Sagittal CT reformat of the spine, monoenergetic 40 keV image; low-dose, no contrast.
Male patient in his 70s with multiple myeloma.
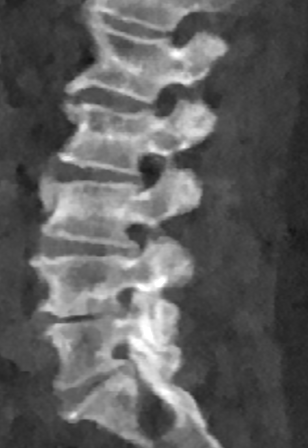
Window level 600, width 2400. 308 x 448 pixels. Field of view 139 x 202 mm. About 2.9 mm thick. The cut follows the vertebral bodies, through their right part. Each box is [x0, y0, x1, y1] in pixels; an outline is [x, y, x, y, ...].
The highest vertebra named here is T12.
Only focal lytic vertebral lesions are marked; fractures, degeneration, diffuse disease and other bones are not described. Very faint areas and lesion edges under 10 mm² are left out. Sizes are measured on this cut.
Vertebrae in view: T12 to L5.
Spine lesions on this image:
No lytic lesion is recorded on this cut.